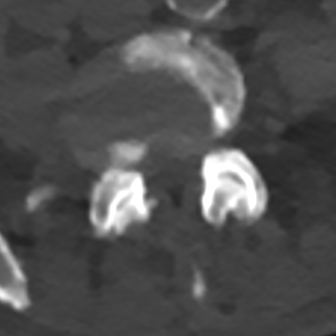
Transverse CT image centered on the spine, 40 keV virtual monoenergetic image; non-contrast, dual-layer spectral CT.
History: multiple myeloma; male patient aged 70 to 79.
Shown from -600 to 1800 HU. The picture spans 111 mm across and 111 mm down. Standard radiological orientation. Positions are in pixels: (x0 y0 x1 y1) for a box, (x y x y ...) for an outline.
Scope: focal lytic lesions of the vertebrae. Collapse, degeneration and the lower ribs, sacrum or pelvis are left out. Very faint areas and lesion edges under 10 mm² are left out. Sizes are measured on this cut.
Lumbar spine.
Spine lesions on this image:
No lytic lesion was outlined on this cut.